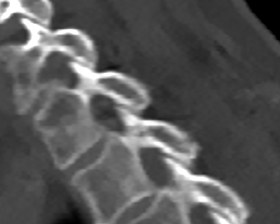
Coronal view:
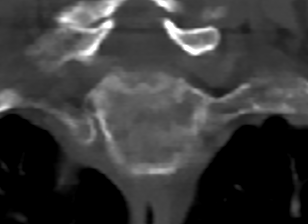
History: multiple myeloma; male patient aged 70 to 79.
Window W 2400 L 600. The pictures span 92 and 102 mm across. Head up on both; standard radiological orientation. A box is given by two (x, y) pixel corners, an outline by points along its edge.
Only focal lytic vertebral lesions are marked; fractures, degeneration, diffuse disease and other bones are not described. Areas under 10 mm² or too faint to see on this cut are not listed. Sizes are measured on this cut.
Two enlarged CT reformats of a vertebra, sagittal then coronal, monoenergetic 40 keV image; non-contrast, dual-layer spectral CT.
Region: cervical and thoracic spine.
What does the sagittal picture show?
Osteolytic lesion, 0.4 x 0.3 cm, at (19, 73)-(29, 85). Osteolytic lesion, 1.0 x 0.6 cm, outline (60, 99) (65, 100) (70, 113) (63, 114) (59, 122) (54, 125) (46, 124) (51, 107).
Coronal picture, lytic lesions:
Osteolytic lesion, 0.5 x 0.3 cm, at (115, 130)-(128, 139). Osteolytic lesion, 0.8 x 0.2 cm, at (159, 147)-(181, 153). 1.2 x 0.8 cm osteolytic lesion, outline (185, 100) (193, 104) (193, 113) (187, 122) (179, 124) (172, 120) (169, 126) (165, 127) (160, 118) (174, 103).
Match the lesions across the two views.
Sagittal (45, 99)-(70, 125) matches coronal (160, 100)-(193, 127).